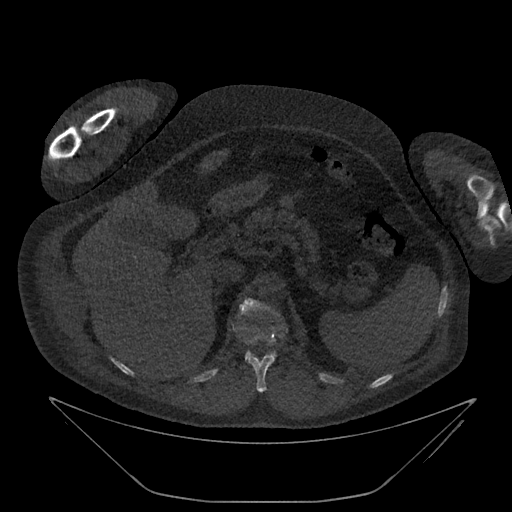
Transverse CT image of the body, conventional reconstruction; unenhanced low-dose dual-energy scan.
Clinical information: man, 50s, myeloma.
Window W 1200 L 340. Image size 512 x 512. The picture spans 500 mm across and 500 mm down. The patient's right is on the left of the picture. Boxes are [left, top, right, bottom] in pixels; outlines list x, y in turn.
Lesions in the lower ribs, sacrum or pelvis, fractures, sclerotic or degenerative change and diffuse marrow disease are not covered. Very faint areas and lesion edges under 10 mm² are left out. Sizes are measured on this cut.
Region: thoracic and lumbar spine.
Findings:
No lytic lesion is recorded on this cut.